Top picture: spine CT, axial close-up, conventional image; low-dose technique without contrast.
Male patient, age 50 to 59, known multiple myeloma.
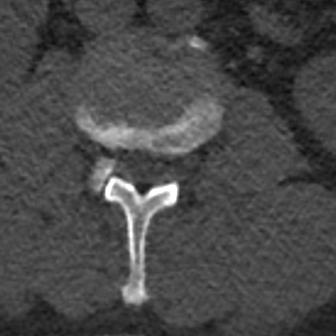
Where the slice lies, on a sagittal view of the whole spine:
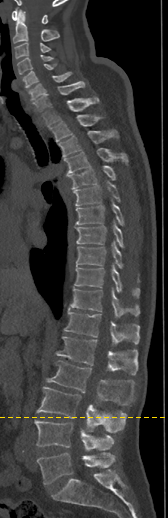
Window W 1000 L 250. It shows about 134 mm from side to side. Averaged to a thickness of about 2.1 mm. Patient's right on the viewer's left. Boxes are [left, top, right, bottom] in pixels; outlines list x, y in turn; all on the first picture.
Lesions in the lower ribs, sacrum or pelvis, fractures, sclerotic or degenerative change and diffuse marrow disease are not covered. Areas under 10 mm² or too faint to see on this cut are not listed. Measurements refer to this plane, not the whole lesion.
Levels in the slice: L3 and L4.
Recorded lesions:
No focal lytic lesion is marked on this image.